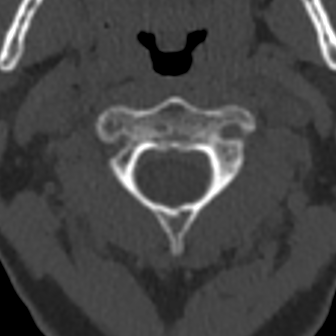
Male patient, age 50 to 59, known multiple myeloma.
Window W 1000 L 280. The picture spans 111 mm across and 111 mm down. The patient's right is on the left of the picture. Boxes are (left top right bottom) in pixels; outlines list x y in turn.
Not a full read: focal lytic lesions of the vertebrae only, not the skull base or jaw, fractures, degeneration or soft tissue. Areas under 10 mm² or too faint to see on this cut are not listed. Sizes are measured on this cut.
Spine CT, axial close-up, virtual monoenergetic reconstruction at 120 keV; low-dose technique without contrast.
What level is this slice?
Level: C2.
Vertebra: (96 96 254 255).
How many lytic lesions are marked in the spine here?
One lytic lesion.
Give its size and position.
- 6 mm lytic lesion, at (164 105 183 116).